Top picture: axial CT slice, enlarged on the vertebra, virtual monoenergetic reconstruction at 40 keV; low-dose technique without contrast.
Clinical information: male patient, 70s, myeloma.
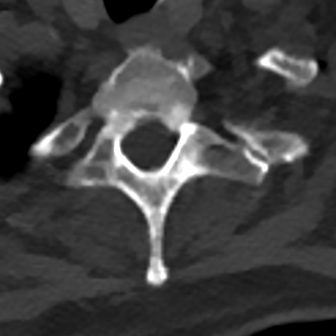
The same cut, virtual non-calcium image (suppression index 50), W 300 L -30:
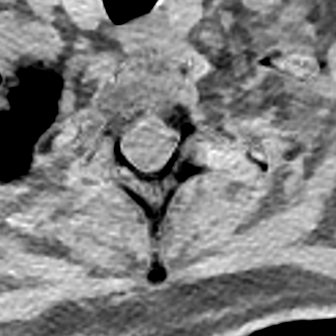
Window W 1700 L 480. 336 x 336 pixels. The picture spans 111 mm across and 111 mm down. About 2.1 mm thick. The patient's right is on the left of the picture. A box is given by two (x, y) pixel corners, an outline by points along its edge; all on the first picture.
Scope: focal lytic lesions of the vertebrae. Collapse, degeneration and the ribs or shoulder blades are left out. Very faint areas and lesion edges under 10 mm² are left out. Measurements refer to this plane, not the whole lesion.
Region: thoracic spine.
The slice cuts parts of T1 and T2.
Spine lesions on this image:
No focal lytic lesion is marked on this image.